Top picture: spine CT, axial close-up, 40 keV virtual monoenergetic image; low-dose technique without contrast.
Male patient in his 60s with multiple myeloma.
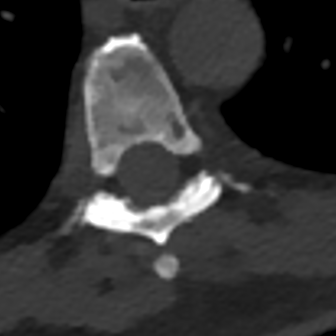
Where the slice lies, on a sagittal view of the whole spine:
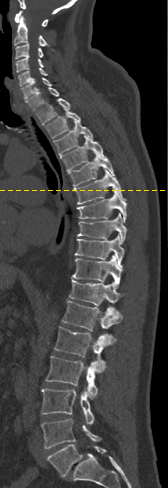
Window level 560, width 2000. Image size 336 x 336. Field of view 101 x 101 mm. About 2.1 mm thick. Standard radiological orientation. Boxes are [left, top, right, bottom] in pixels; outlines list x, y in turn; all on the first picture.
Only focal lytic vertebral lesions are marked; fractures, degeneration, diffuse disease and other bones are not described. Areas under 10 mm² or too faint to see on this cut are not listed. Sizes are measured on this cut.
The slice cuts parts of T5 and T6.
Vertebra: [82, 37, 220, 243].
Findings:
| Finding | Size | Location |
|---|---|---|
| osteolytic lesion | 0.8 x 0.4 cm | [166, 113, 181, 137] |